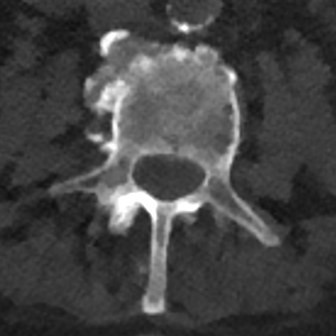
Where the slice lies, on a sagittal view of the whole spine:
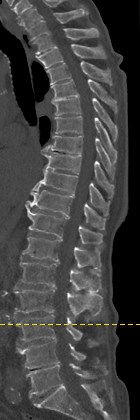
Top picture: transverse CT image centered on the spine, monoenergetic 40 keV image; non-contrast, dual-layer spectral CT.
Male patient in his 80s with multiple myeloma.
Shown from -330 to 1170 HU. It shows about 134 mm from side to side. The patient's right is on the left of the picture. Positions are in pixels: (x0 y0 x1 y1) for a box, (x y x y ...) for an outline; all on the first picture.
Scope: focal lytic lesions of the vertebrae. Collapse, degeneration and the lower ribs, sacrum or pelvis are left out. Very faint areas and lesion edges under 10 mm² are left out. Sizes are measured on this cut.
Levels in the slice: L2 and L3.
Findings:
Lytic lesion, 4 x 3 mm, at (223 105 231 114).
In all, one lytic lesion on this image.